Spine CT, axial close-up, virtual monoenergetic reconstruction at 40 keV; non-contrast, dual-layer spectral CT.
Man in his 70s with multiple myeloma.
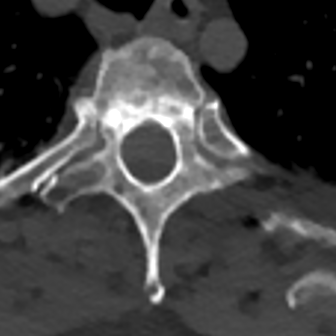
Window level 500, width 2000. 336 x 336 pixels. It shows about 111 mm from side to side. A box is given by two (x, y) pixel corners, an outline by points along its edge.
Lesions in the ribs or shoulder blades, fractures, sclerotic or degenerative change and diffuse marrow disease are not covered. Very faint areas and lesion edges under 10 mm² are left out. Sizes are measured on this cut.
Region: thoracic spine.
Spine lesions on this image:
| Label | Size on this cut | Position |
|---|---|---|
| focal lytic lesion | 6 x 5 mm | (150, 57)-(166, 75) |